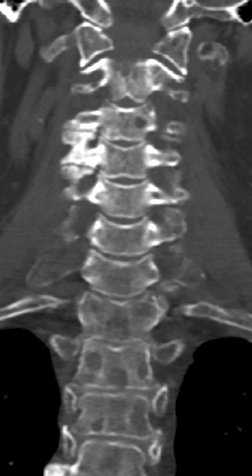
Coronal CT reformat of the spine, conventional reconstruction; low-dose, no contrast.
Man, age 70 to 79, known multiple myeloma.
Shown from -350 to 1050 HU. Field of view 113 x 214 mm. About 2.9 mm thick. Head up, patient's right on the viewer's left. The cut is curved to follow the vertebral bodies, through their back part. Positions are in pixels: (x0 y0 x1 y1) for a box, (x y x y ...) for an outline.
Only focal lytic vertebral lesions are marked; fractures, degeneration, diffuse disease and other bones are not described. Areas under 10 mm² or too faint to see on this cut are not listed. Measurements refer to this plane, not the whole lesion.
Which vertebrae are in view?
Vertebrae in view: C1 to T4.
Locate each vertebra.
C1: (41 23 227 73)
C2: (72 58 188 101)
C3: (63 103 186 141)
C4: (61 131 179 179)
C5: (61 165 188 218)
C6: (59 206 186 255)
C7: (30 250 203 296)
T1: (78 293 164 342)
T2: (74 344 156 390)
T3: (74 392 153 439)
T4: (66 441 146 475)
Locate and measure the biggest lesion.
14 x 7 mm focal osteolytic lesion, at (130 404 147 435).
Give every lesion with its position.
5 x 4 mm focal osteolytic lesion, at (135 117 144 126).
11 x 6 mm focal osteolytic lesion, in 2 parts (size of the first), (106 271 129 283) and (111 286 129 293).
8 x 7 mm focal osteolytic lesion, at (85 353 100 368).
9 x 7 mm focal osteolytic lesion, at (109 369 127 385).
7 x 5 mm focal osteolytic lesion, at (137 361 147 376).
6 x 5 mm focal osteolytic lesion, at (91 418 101 430).
7 x 5 mm focal osteolytic lesion, at (111 399 125 409).
14 x 7 mm focal osteolytic lesion, at (130 404 147 435).
12 x 7 mm focal osteolytic lesion, at (100 448 120 467).